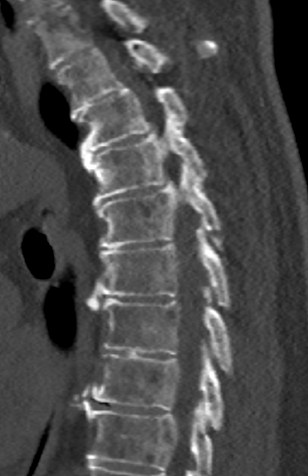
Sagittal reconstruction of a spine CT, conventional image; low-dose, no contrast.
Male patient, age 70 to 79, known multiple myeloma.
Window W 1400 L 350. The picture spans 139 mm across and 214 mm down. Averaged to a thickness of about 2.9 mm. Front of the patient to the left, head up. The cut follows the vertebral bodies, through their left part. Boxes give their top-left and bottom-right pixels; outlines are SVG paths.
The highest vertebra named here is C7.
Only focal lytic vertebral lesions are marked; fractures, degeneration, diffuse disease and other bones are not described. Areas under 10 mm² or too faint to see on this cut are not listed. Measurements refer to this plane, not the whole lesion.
Vertebrae in view: C7 to T10.
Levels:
C7: x1=20 y1=0 x2=63 y2=23; T1: x1=36 y1=0 x2=145 y2=68; T2: x1=57 y1=38 x2=216 y2=114; T3: x1=77 y1=87 x2=187 y2=155; T4: x1=82 y1=116 x2=206 y2=203; T5: x1=95 y1=164 x2=222 y2=248; T6: x1=88 y1=227 x2=228 y2=307; T7: x1=91 y1=288 x2=230 y2=371; T8: x1=84 y1=346 x2=224 y2=429; T9: x1=82 y1=401 x2=211 y2=475; T10: x1=88 y1=464 x2=195 y2=475
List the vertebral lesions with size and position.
1.2 x 0.5 cm osteolytic lesion, at x1=47 y1=16 x2=68 y2=32.
0.7 x 0.4 cm osteolytic lesion, at x1=113 y1=98 x2=122 y2=112.
0.6 x 0.4 cm osteolytic lesion, at x1=112 y1=152 x2=120 y2=164.
0.7 x 0.5 cm osteolytic lesion, in 3 parts (size of the first), x1=125 y1=203 x2=135 y2=218, x1=123 y1=226 x2=140 y2=235 and x1=138 y1=202 x2=150 y2=216.
0.6 x 0.5 cm osteolytic lesion, at x1=113 y1=330 x2=124 y2=343.
0.9 x 0.6 cm osteolytic lesion, at x1=114 y1=307 x2=128 y2=325.
0.8 x 0.7 cm osteolytic lesion, at x1=145 y1=368 x2=161 y2=383.
1.4 x 0.7 cm osteolytic lesion, outline M117 416L122 420V427L114 435L115 444L111 447L105 438V431L112 427L114 418Z.
0.4 x 0.3 cm osteolytic lesion, at x1=145 y1=455 x2=152 y2=462.